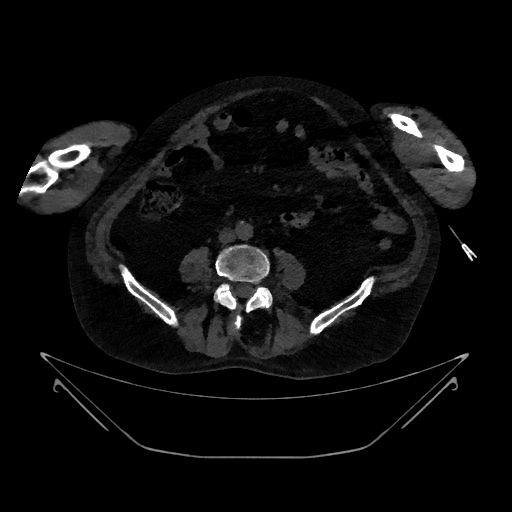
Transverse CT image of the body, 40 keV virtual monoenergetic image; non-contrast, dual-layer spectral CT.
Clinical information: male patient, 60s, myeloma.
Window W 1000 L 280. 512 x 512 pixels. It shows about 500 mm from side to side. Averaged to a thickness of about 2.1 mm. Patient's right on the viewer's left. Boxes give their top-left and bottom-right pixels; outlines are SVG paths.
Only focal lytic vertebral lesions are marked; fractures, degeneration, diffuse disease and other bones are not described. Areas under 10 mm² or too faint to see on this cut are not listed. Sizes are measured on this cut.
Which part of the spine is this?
Region: lumbar spine.
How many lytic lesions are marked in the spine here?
No lytic lesion was outlined on this cut.